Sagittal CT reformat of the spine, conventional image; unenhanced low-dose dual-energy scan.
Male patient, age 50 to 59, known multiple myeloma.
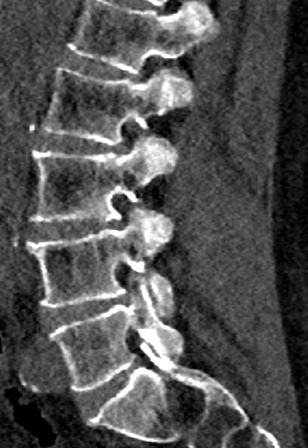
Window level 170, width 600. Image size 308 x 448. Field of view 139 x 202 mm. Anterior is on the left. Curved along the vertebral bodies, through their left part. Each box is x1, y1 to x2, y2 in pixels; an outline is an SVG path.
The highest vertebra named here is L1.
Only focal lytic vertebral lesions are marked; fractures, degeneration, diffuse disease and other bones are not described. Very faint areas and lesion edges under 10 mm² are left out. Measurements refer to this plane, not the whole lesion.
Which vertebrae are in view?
The image shows L1 to L5.
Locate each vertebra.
L1: x1=68 y1=0 x2=218 y2=72
L2: x1=43 y1=69 x2=190 y2=144
L3: x1=32 y1=137 x2=176 y2=221
L4: x1=26 y1=209 x2=172 y2=315
L5: x1=49 y1=279 x2=183 y2=391
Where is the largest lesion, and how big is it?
Lytic lesion, 20 mm, seen as 2 separate areas, of which the first was measured, x1=46 y1=248 x2=72 y2=292 and x1=99 y1=249 x2=107 y2=262.
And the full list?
- Lytic lesion, 16 mm, seen as 2 separate areas, of which the first was measured, outline M97 21L99 22V28L96 34V40L104 45L110 42V38L106 35V31L112 27H115L118 31L114 34L116 44L109 47L110 53L101 54L91 49V42L93 40L91 33L96 27L95 23Z and x1=126 y1=26 x2=144 y2=40.
- Lytic lesion, 12 mm, at x1=54 y1=175 x2=72 y2=201.
- Lytic lesion, 7 mm, at x1=124 y1=174 x2=135 y2=187.
- Lytic lesion, 20 mm, seen as 2 separate areas, of which the first was measured, x1=46 y1=248 x2=72 y2=292 and x1=99 y1=249 x2=107 y2=262.